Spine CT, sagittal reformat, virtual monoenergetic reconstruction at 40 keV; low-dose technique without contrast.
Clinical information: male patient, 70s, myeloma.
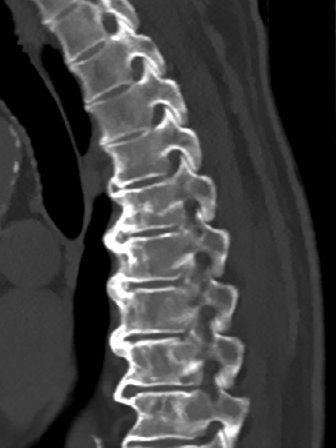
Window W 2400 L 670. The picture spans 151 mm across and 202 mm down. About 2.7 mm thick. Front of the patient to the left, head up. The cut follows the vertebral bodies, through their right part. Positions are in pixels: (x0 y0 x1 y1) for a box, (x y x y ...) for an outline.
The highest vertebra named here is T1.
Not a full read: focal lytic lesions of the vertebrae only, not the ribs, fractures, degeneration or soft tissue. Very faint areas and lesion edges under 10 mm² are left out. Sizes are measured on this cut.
Levels shown: T1 to T11.
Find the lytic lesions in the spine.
12 mm focal osteolytic lesion, at (93 63 115 87).
Summary: one focal osteolytic lesion.